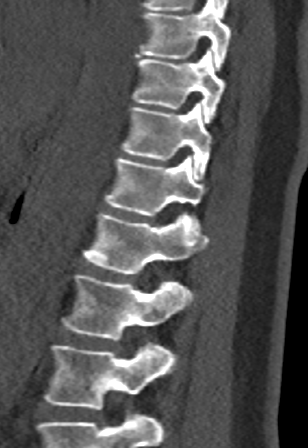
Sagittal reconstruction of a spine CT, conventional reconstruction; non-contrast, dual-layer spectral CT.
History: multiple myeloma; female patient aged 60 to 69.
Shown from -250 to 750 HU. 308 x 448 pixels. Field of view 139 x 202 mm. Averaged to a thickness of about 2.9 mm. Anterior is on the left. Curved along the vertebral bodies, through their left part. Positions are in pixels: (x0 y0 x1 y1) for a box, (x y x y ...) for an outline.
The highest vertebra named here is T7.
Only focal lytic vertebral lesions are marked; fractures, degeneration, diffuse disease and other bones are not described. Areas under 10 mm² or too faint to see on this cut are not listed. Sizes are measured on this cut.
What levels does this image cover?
The image shows T7 to L3.
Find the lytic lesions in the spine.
8 x 7 mm focal lytic lesion, at (92 286 110 301).